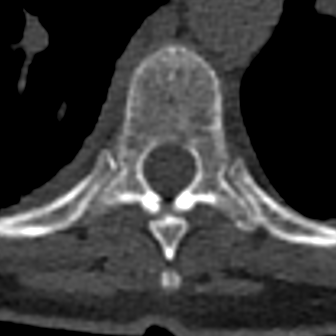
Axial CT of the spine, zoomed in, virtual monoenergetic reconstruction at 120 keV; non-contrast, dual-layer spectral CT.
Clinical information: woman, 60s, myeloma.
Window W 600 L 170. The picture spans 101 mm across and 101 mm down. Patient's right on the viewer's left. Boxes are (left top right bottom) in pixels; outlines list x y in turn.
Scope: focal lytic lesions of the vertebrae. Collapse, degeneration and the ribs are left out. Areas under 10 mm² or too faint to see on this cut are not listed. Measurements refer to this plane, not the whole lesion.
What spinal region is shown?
Region: thoracic spine.
Levels in the slice: T8 and T9.
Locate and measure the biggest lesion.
0.5 x 0.4 cm focal lytic lesion, at (192 110 207 122).